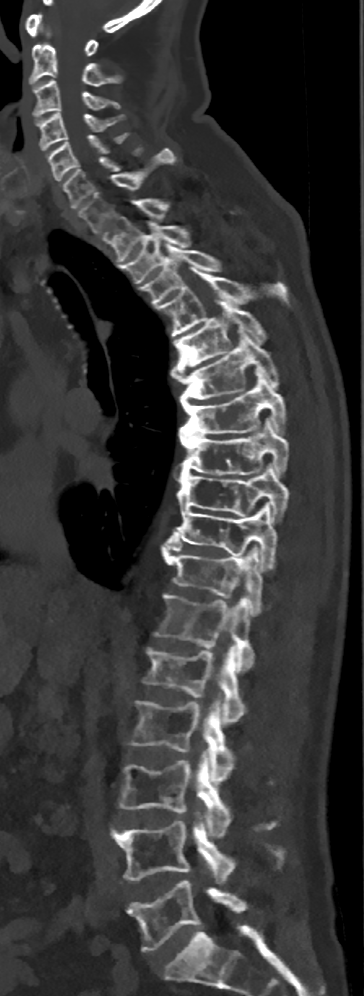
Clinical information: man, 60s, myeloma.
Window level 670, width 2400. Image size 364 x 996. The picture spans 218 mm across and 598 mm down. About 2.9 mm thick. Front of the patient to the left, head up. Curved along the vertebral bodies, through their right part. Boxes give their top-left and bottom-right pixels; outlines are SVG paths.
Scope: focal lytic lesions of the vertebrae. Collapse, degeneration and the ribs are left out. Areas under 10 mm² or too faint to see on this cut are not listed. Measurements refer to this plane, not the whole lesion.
Sagittal reconstruction of a spine CT, monoenergetic 40 keV image; low-dose technique without contrast.
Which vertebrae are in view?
The image shows C1 to L5.
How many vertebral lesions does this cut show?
22 focal osteolytic lesions.
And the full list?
- 7 mm focal osteolytic lesion, at x1=42 y1=88 x2=49 y2=97.
- 7 mm focal osteolytic lesion, at x1=54 y1=153 x2=63 y2=161.
- 5 mm focal osteolytic lesion, at x1=78 y1=178 x2=85 y2=182.
- 10 mm focal osteolytic lesion, in 2 parts (size of the first), x1=92 y1=201 x2=107 y2=211 and x1=87 y1=214 x2=96 y2=222.
- 6 mm focal osteolytic lesion, at x1=117 y1=221 x2=124 y2=228.
- 5 mm focal osteolytic lesion, at x1=148 y1=244 x2=153 y2=251.
- 8 mm focal osteolytic lesion, at x1=152 y1=283 x2=164 y2=295.
- 8 mm focal osteolytic lesion, at x1=178 y1=314 x2=189 y2=324.
- 17 mm focal osteolytic lesion, at x1=182 y1=295 x2=200 y2=317.
- 5 mm focal osteolytic lesion, at x1=214 y1=378 x2=221 y2=386.
- 22 mm focal osteolytic lesion, outline M237 402L241 403L246 409H249L250 411L246 413H239L236 418V421L232 423L228 428H221L216 421V412L218 409H221L224 412L229 406Z.
- 36 mm focal osteolytic lesion, outline M212 444L214 445V453L220 445H234V450L237 454H242L251 462L255 461L258 464L251 470L245 471L238 462L233 463L229 457H226V470L220 468H206L203 465V460L200 455Z.
- 26 mm focal osteolytic lesion, in 2 parts (size of the first), outline M202 480L208 482H219L223 487L232 490L236 497L233 503L230 506L227 504L221 505L222 503L220 501L211 505H202L198 503L195 499V488Z and x1=239 y1=486 x2=247 y2=511.
- 21 mm focal osteolytic lesion, in 2 parts (size of the first), x1=193 y1=518 x2=226 y2=541 and x1=229 y1=524 x2=249 y2=546.
- 11 mm focal osteolytic lesion, in 2 parts (size of the first), x1=183 y1=560 x2=200 y2=574 and x1=206 y1=567 x2=225 y2=587.
- 21 mm focal osteolytic lesion, in 2 parts (size of the first), x1=193 y1=611 x2=220 y2=640 and x1=185 y1=605 x2=194 y2=610.
- 12 mm focal osteolytic lesion, at x1=158 y1=661 x2=169 y2=680.
- 15 mm focal osteolytic lesion, at x1=182 y1=659 x2=205 y2=679.
- 23 mm focal osteolytic lesion, at x1=153 y1=712 x2=190 y2=734.
- 32 mm focal osteolytic lesion, outline M133 769L147 774L151 779L159 776L167 778L171 775L173 779L168 788L171 793L176 795V799L175 800L168 791H162L159 788L158 802H141L137 804L136 795L138 791L131 783L133 779L131 771Z.
- 31 mm focal osteolytic lesion, outline M143 833L154 840L161 838L163 835L167 836L168 845L171 848V852L176 856L177 864L156 865L146 869L141 868V865L133 856V842L136 835Z.
- 18 mm focal osteolytic lesion, in 2 parts (size of the first), x1=161 y1=898 x2=181 y2=926 and x1=148 y1=922 x2=156 y2=937.